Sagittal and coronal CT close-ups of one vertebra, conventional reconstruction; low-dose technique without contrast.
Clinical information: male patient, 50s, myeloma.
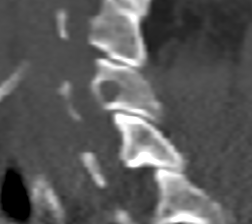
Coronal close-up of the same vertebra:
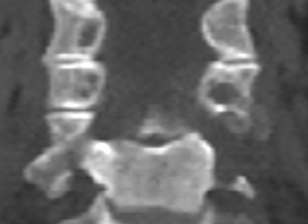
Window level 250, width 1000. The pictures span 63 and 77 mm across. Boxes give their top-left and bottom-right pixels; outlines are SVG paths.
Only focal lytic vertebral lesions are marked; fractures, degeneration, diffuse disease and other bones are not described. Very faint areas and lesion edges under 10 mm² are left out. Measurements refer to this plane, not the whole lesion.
Cervical spine.
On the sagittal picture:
Focal lytic lesion, 5 x 4 mm, at x1=100 y1=83 x2=118 y2=100.
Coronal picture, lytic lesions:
6 x 4 mm focal lytic lesion, at x1=211 y1=85 x2=234 y2=102.
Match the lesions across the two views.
Sagittal x1=100 y1=83 x2=118 y2=100 matches coronal x1=211 y1=85 x2=234 y2=102; AP 5 mm, transverse 6 mm, craniocaudal 4 mm.